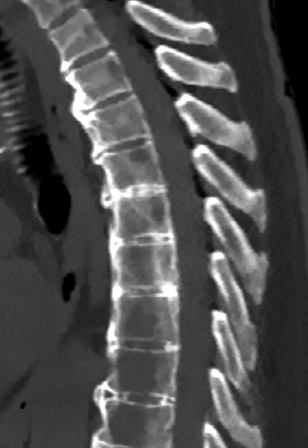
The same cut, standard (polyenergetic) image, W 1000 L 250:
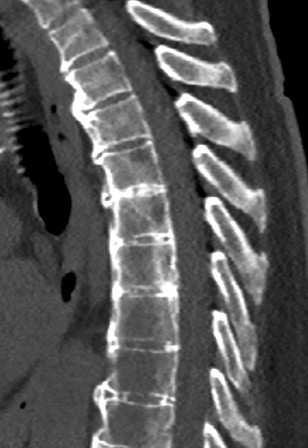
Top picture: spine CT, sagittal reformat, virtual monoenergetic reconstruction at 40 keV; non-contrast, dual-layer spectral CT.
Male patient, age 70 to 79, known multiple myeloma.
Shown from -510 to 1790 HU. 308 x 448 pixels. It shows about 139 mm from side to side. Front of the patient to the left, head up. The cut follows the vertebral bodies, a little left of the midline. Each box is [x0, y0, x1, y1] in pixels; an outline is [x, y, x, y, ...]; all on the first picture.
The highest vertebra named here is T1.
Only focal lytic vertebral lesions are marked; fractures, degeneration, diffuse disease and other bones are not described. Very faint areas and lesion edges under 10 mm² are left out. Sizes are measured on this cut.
Levels shown: T1 to T10.
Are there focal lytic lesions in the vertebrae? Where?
[{"label": "focal osteolytic lesion", "size": "4 mm", "location": "[84, 26, 91, 33]"},
{"label": "focal osteolytic lesion", "size": "9 mm", "location": "[106, 61, 123, 73]"},
{"label": "focal osteolytic lesion", "size": "8 mm", "location": "[132, 149, 148, 161]"},
{"label": "focal osteolytic lesion", "size": "7 mm", "location": "seen as 2 separate areas, of which the first was measured, [153, 207, 163, 220] and [130, 226, 145, 233]"},
{"label": "focal osteolytic lesion", "size": "19 mm", "location": "[128, 247, 152, 284]"},
{"label": "focal osteolytic lesion", "size": "16 mm", "location": "[123, 303, 157, 336]"},
{"label": "focal osteolytic lesion", "size": "22 mm", "location": "outline [127, 351, 148, 352, 156, 357, 155, 372, 152, 376, 154, 387, 150, 391, 121, 389, 116, 363, 119, 356]"},
{"label": "focal osteolytic lesion", "size": "21 mm", "location": "outline [121, 404, 140, 407, 144, 412, 144, 431, 146, 434, 140, 438, 143, 442, 140, 445, 115, 443, 112, 438, 110, 418, 112, 411, 117, 405]"}]